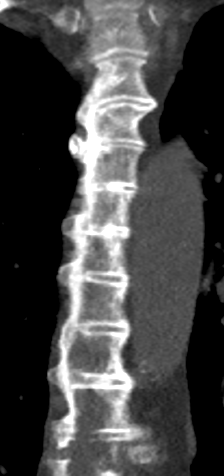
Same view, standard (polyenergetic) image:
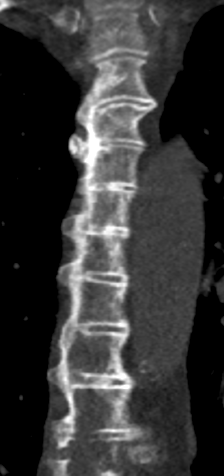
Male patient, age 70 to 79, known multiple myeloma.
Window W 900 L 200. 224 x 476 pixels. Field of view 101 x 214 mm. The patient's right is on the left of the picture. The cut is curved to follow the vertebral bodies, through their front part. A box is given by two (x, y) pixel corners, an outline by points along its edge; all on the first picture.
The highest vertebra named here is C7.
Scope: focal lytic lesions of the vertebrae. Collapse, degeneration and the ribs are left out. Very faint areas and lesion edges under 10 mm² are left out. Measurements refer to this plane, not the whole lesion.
Top picture: coronal reconstruction of a spine CT, 80 keV virtual monoenergetic image; low-dose technique without contrast.
The image shows C7 to T10.
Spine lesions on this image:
| Finding | Size | Location |
|---|---|---|
| focal osteolytic lesion | 21 mm | (69, 335)-(109, 369) |
| focal osteolytic lesion | 19 mm | (77, 389)-(109, 428) |
| focal osteolytic lesion | partly visible | seen as 2 separate areas, (67, 445)-(107, 475) and (123, 466)-(144, 475) |